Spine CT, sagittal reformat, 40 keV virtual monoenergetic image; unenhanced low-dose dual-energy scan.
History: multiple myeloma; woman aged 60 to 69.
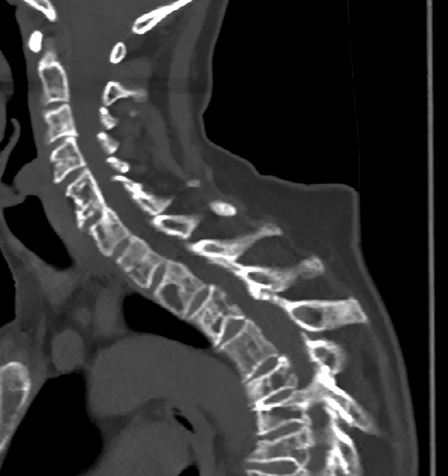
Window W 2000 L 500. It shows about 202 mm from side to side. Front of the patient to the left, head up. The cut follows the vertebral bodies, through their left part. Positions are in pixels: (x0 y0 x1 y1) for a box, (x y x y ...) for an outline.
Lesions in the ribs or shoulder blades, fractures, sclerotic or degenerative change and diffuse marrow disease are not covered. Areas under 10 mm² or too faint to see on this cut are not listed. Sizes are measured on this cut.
Vertebrae in view: C1 to T8.
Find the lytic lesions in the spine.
Focal osteolytic lesion, 8 mm, at (74 184 89 202). Focal osteolytic lesion, 6 mm, at (98 226 103 238). Focal osteolytic lesion, 9 mm, at (131 263 147 281). 12 mm focal osteolytic lesion, at (162 284 181 309). 8 mm focal osteolytic lesion, seen as 2 separate areas, of which the first was measured, (215 299 225 313) and (213 319 220 331). Focal osteolytic lesion, 9 mm, at (237 345 250 360). Focal osteolytic lesion, 7 mm, at (271 374 284 387). Focal osteolytic lesion, 17 mm, at (263 407 300 418). 7 mm focal osteolytic lesion, seen as 2 separate areas, of which the first was measured, (291 450 305 459) and (271 445 284 455).
In all, nine focal osteolytic lesions on this image. Largest: 17 mm.